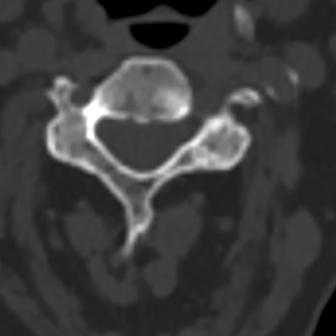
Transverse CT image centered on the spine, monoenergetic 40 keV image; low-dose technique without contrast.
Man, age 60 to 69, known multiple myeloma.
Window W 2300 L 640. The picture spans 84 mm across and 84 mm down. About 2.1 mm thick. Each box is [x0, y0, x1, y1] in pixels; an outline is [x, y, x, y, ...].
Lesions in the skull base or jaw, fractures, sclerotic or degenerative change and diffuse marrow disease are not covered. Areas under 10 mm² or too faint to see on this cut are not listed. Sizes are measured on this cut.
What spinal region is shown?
Cervical spine.
The vertebra's cross-section is at [47, 57, 260, 243].
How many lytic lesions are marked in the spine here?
No lytic lesion was outlined on this cut.